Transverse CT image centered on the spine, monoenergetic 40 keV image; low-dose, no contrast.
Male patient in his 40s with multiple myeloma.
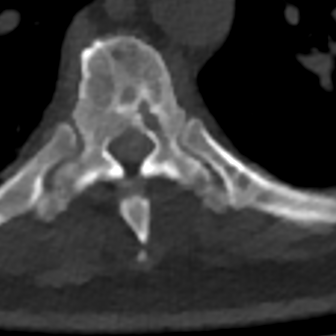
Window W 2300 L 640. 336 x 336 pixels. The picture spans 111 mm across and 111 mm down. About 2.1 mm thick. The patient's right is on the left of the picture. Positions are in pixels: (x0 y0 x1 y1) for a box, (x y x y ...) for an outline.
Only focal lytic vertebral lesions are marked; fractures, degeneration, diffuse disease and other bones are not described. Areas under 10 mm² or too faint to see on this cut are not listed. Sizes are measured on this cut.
Region: thoracic spine.
The slice cuts parts of T8 and T9.
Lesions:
Focal osteolytic lesion, 7 by 4 mm, at (97 75 113 91). Focal osteolytic lesion, 4 by 3 mm, at (112 49 122 59). Focal osteolytic lesion, 13 by 4 mm, outline (141 102 148 104 149 111 157 119 163 131 162 136 156 135 144 123 144 118 138 111).
Total: three focal osteolytic lesions. The largest measures 13 by 4 mm.